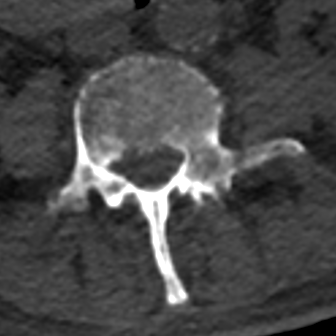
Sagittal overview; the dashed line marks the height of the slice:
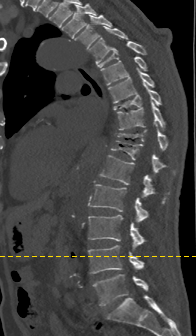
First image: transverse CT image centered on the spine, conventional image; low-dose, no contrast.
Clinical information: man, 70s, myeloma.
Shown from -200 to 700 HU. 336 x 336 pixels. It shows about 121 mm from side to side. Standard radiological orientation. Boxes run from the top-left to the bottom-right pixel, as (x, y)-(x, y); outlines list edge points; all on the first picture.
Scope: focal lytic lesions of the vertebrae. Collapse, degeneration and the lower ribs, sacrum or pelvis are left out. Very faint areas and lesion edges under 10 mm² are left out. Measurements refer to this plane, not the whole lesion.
Level: L4.
Findings:
- Osteolytic lesion, 18 by 9 mm, outline (100, 84) (119, 90) (119, 100) (116, 97) (104, 100) (98, 106) (97, 117) (92, 119) (94, 124) (84, 124) (82, 121) (84, 113) (82, 103) (84, 100) (90, 101) (91, 93) (94, 90) (97, 91).